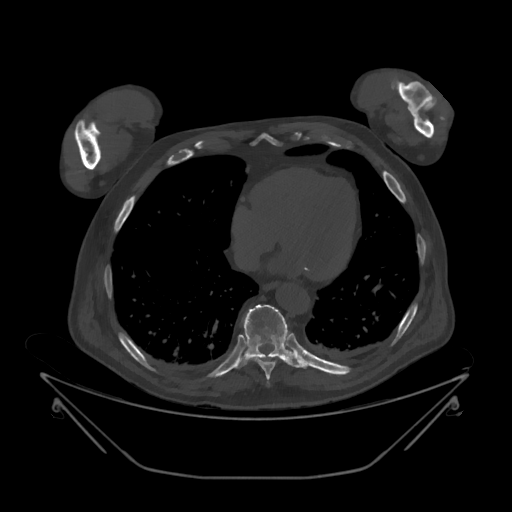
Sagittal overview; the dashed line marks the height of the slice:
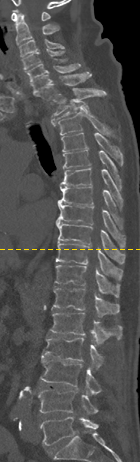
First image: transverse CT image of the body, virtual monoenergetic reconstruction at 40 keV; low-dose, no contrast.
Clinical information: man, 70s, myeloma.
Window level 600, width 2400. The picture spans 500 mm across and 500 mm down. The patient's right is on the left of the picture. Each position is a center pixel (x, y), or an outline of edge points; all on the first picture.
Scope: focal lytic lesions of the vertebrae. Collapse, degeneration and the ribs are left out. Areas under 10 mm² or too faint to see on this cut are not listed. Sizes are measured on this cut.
The slice cuts parts of T9 and T10.
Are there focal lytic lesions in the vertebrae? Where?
Focal osteolytic lesion, 18 x 14 mm, at center (257, 319).